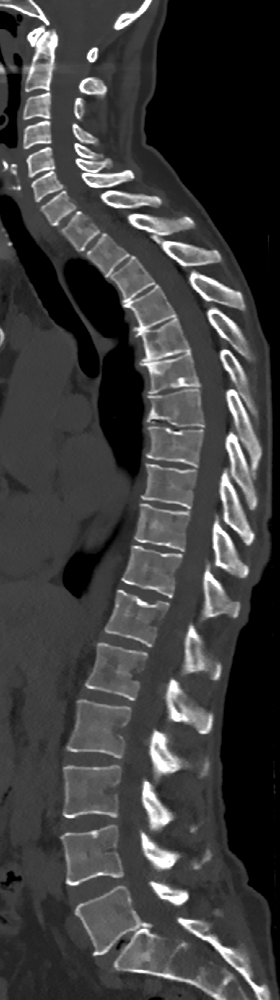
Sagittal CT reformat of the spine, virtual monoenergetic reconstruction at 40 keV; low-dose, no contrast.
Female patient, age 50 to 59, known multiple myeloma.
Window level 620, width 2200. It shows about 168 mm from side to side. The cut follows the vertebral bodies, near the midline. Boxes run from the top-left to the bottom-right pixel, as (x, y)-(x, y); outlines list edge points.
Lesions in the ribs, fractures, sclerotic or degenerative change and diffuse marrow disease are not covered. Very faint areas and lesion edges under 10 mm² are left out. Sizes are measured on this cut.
The image shows C1 to L5.
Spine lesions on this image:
0.6 x 0.4 cm lytic lesion, in 2 parts (size of the first), (148, 333)-(156, 339) and (154, 344)-(159, 349).
0.8 x 0.5 cm lytic lesion, at (159, 477)-(167, 489).
0.6 x 0.4 cm lytic lesion, at (146, 572)-(152, 579).
1.6 x 0.8 cm lytic lesion, at (102, 656)-(117, 682).